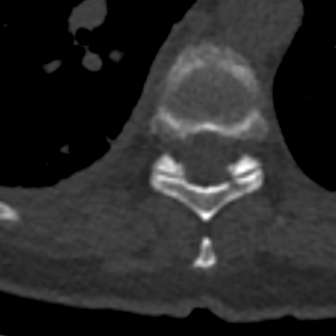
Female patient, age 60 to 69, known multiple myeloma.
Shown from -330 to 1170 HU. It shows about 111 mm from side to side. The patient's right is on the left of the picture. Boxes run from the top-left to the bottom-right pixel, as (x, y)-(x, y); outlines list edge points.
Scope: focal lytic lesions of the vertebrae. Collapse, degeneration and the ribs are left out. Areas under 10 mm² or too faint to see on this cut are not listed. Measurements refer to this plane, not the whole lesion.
Axial CT slice, enlarged on the vertebra, standard (polyenergetic) image; non-contrast, dual-layer spectral CT.
The slice lies in the thoracic spine.
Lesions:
No focal lytic lesion is marked on this image.